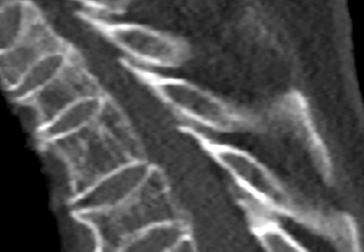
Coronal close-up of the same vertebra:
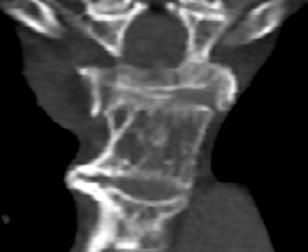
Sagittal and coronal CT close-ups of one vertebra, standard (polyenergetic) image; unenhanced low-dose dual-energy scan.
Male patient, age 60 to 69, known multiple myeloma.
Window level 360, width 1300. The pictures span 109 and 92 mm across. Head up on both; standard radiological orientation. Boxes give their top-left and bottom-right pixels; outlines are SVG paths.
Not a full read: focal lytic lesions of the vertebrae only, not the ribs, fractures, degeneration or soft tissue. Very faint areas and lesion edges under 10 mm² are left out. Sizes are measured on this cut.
The pictures show the thoracic spine.
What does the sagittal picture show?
Osteolytic lesion, 8 x 7 mm, at x1=40 y1=89 x2=65 y2=114.
Osteolytic lesion, 13 x 7 mm, outline M81 132L95 134L101 147L110 155L111 159L104 165L103 170L94 172L89 169V141L80 135Z.
Osteolytic lesion, 8 x 5 mm, at x1=102 y1=113 x2=120 y2=137.
Osteolytic lesion, 10 x 4 mm, at x1=99 y1=217 x2=117 y2=246.
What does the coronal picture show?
Osteolytic lesion, 6 x 4 mm, at x1=114 y1=109 x2=126 y2=125.
Osteolytic lesion, 15 x 8 mm, outline M141 114L145 115L146 121L142 127L133 130L142 145V153L135 161H131L118 155L117 144Z.
Osteolytic lesion, 14 x 8 mm, at x1=163 y1=120 x2=196 y2=160.
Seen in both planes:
The lesion at x1=80 y1=132 x2=111 y2=172 (sagittal) is the one at x1=117 y1=114 x2=146 y2=161 (coronal): 9 mm front to back, 9 mm side to side, 14 mm tall.
Sagittal x1=102 y1=113 x2=120 y2=137 matches coronal x1=114 y1=109 x2=126 y2=125; AP 6 mm, transverse 4 mm, craniocaudal 7 mm.